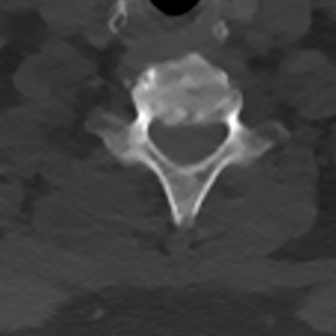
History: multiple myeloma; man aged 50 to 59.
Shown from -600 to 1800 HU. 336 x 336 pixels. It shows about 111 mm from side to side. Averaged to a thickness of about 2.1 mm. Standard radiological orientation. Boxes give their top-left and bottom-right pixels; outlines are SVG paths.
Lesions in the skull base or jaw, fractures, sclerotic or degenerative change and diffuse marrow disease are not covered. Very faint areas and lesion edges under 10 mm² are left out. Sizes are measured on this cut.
Spine CT, axial close-up, virtual monoenergetic reconstruction at 40 keV; low-dose, no contrast.
The slice lies in the cervical spine.
The slice cuts parts of C6 and C7.
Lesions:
No lytic lesion was outlined on this cut.